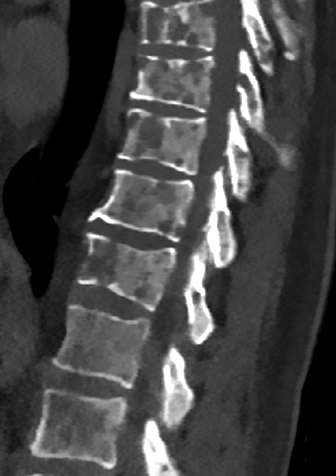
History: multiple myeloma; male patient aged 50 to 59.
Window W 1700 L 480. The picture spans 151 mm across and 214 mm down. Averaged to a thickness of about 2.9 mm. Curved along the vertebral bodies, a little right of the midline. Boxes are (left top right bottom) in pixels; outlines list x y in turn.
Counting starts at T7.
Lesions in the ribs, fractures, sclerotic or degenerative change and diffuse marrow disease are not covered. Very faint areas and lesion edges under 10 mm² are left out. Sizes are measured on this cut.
Sagittal CT reformat of the spine, virtual monoenergetic reconstruction at 40 keV; low-dose, no contrast.
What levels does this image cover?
Levels shown: T7 to L2.
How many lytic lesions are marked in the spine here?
Twelve focal lytic lesions.
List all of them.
- 1.6 x 1.0 cm focal lytic lesion, in 2 parts (size of the first), (168 16 198 44) and (147 8 165 40).
- 0.8 x 0.6 cm focal lytic lesion, at (199 3 213 16).
- 1.6 x 0.8 cm focal lytic lesion, in 5 parts (size of the first), (173 63 202 91), (149 72 160 91), (183 94 193 103), (162 92 178 98) and (158 60 167 71).
- 0.6 x 0.4 cm focal lytic lesion, at (240 76 248 86).
- 0.5 x 0.4 cm focal lytic lesion, at (129 114 137 123).
- 2.0 x 1.2 cm focal lytic lesion, at (134 118 163 155).
- 1.2 x 0.9 cm focal lytic lesion, at (121 196 141 215).
- 1.2 x 0.8 cm focal lytic lesion, at (151 184 174 203).
- 0.8 x 0.6 cm focal lytic lesion, at (158 218 174 232).
- 2.0 x 1.4 cm focal lytic lesion, at (84 240 116 282).
- 0.8 x 0.5 cm focal lytic lesion, in 2 parts (size of the first), (134 287 151 298) and (137 272 149 281).
- 0.9 x 0.6 cm focal lytic lesion, at (60 425 72 444).